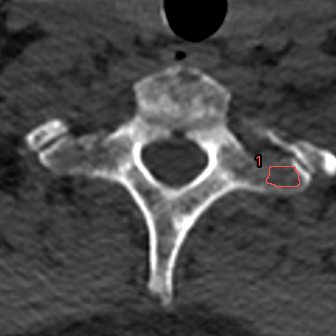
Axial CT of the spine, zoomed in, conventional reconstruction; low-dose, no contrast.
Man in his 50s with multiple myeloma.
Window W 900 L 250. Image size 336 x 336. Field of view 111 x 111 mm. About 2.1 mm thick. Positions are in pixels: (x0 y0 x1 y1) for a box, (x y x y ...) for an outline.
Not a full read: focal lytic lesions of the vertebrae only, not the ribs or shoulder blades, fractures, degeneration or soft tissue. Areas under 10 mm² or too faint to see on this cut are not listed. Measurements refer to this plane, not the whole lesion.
Region: cervical and thoracic spine.
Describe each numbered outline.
1. Osteolytic lesion, 11 mm, at (267 167 298 185).